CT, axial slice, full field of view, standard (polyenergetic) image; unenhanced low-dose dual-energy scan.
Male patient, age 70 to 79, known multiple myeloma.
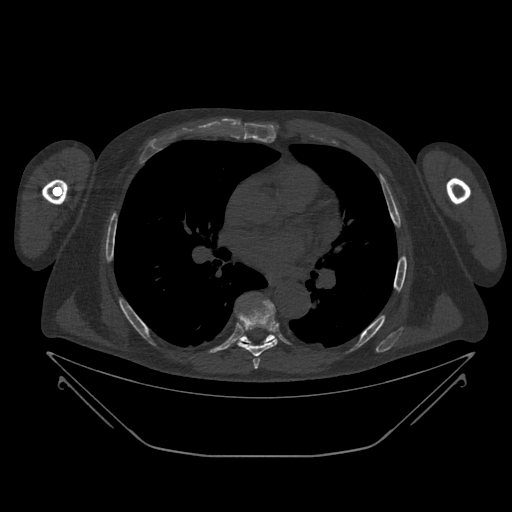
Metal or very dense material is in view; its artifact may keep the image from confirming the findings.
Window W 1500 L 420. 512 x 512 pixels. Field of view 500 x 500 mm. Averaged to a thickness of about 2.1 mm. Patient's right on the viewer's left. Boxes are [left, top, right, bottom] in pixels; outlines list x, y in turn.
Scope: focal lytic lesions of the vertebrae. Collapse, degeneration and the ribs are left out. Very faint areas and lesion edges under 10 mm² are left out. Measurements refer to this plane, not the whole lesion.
The slice lies in the thoracic spine.
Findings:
No lytic lesion is recorded on this cut.